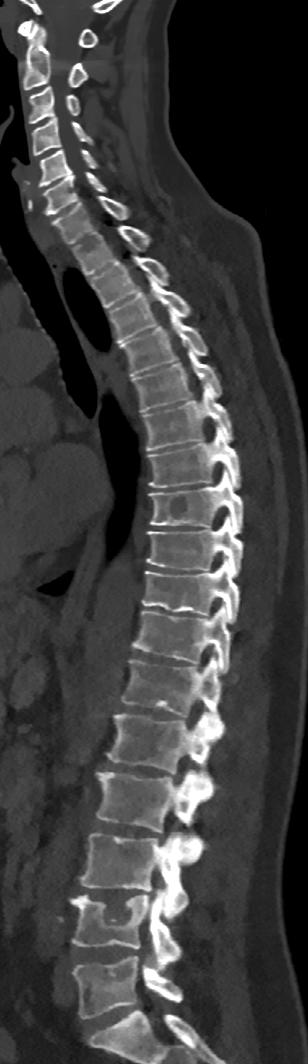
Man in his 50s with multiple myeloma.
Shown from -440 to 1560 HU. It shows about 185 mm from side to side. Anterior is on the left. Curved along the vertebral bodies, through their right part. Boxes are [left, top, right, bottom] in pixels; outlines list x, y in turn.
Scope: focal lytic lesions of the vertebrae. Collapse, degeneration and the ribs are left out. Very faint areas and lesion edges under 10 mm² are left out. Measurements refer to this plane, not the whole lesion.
Sagittal CT reformat of the spine, monoenergetic 40 keV image; unenhanced low-dose dual-energy scan.
Vertebrae in view: C1 to L5.
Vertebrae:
C1: [19, 20, 97, 47]; C2: [24, 26, 88, 89]; C3: [29, 86, 79, 122]; C4: [32, 117, 93, 155]; C5: [39, 150, 96, 186]; C6: [43, 172, 106, 215]; C7: [52, 196, 129, 243]; T1: [73, 226, 148, 275]; T2: [91, 255, 168, 307]; T3: [108, 279, 190, 342]; T4: [120, 312, 207, 375]; T5: [133, 350, 221, 411]; T6: [143, 386, 231, 450]; T7: [148, 427, 241, 487]; T8: [149, 471, 242, 533]; T9: [147, 517, 242, 576]; T10: [143, 560, 238, 623]; T11: [133, 607, 229, 673]; T12: [121, 657, 223, 738]; L1: [107, 713, 214, 800]; L2: [96, 770, 202, 861]; L3: [81, 832, 187, 918]; L4: [71, 890, 181, 969]; L5: [73, 956, 182, 1018]
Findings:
[{"label": "lytic lesion", "size": "8 x 5 mm", "location": "[38, 62, 46, 74]"},
{"label": "lytic lesion", "size": "13 x 10 mm", "location": "[78, 235, 99, 251]"},
{"label": "lytic lesion", "size": "14 x 10 mm", "location": "[170, 496, 186, 518]"},
{"label": "lytic lesion", "size": "5 x 3 mm", "location": "[205, 681, 210, 688]"},
{"label": "lytic lesion", "size": "13 x 6 mm", "location": "[82, 987, 92, 1007]"}]